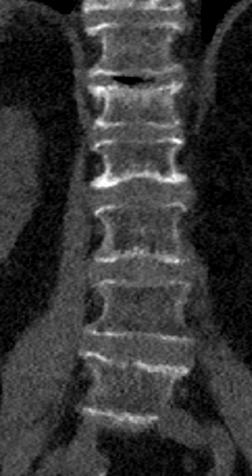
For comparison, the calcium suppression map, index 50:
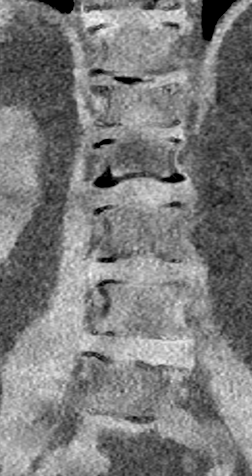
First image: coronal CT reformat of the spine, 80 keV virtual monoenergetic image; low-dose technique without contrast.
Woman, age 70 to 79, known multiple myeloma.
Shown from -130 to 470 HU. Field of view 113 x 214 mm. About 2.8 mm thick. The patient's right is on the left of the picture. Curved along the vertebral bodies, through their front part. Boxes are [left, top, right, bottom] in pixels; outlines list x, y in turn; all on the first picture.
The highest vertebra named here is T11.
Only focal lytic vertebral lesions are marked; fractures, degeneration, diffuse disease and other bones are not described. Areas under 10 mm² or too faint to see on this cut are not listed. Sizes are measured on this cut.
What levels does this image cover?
Vertebrae in view: T11 to L5.
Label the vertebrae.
T11: [83, 0, 182, 12]
T12: [86, 22, 182, 74]
L1: [89, 83, 182, 127]
L2: [92, 138, 186, 187]
L3: [94, 203, 186, 263]
L4: [85, 279, 188, 340]
L5: [82, 352, 188, 418]
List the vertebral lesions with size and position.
12 x 5 mm lytic lesion, at [141, 110, 165, 122].
10 x 6 mm lytic lesion, at [165, 324, 186, 336].